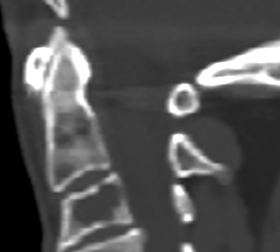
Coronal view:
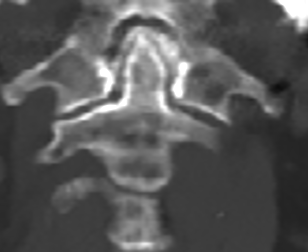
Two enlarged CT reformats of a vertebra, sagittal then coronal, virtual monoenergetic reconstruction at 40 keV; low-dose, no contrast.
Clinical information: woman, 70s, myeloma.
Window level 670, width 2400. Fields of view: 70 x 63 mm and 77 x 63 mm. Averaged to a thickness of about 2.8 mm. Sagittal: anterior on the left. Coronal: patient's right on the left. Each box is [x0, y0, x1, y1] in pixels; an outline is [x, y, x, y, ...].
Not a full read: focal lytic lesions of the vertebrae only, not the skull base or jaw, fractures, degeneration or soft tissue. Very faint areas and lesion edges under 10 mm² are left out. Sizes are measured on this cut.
The pictures show the cervical spine.
The pictures are centered on C2. Also in view: C1, C3 and C4.
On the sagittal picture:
| Finding | Size | Location |
|---|---|---|
| lytic lesion | 5 mm | seen as 2 separate areas, of which the first was measured, [75, 118, 90, 136] and [54, 134, 71, 148] |
| lytic lesion | 13 mm | [72, 185, 116, 224] |
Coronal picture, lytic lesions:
| Label | Size on this cut | Position |
|---|---|---|
| lytic lesion | 4 mm | [145, 134, 159, 148] |